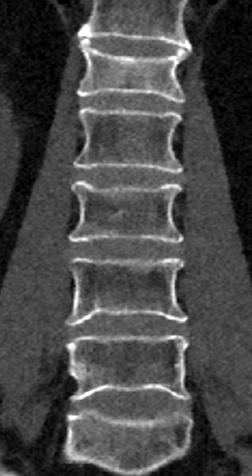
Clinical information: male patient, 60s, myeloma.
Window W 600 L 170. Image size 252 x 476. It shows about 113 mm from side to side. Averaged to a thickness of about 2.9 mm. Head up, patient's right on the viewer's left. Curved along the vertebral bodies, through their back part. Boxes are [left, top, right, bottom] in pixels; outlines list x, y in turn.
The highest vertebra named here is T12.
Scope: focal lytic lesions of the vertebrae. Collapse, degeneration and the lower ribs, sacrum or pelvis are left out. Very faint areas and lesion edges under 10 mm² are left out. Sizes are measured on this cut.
Coronal reconstruction of a spine CT, 80 keV virtual monoenergetic image; low-dose, no contrast.
Levels shown: T12 to L5.
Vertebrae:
T12: [78, 0, 189, 46]
L1: [78, 40, 186, 102]
L2: [74, 109, 181, 171]
L3: [69, 182, 182, 242]
L4: [67, 258, 186, 324]
L5: [67, 336, 189, 398]
Spine lesions on this image:
| Label | Size on this cut | Position |
|---|---|---|
| osteolytic lesion | partly visible | [97, 0, 111, 11] |
| osteolytic lesion | 11 by 6 mm | [90, 124, 104, 147] |
| osteolytic lesion | 6 by 4 mm | [152, 132, 165, 140] |
| osteolytic lesion | 14 by 8 mm | [84, 202, 113, 220] |
| osteolytic lesion | 9 by 4 mm | [157, 201, 165, 219] |
| osteolytic lesion | 10 by 7 mm | [147, 271, 165, 286] |